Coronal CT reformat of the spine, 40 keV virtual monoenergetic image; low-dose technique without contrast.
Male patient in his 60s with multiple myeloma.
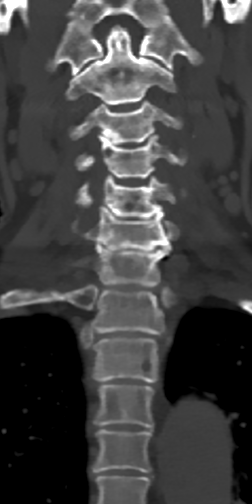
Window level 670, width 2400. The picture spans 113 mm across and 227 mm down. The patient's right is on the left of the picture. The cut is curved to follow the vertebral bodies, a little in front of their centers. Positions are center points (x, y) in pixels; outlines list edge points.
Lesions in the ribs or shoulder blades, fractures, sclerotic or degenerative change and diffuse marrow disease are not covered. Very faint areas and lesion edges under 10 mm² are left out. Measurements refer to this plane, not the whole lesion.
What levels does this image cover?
The image shows C1 to T5.
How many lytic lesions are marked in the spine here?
Six lytic lesions.
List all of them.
- 7 mm lytic lesion, in 2 parts (size of the first), center (129, 75) and center (112, 73).
- 6 mm lytic lesion, at center (124, 157).
- 8 mm lytic lesion, at center (131, 202).
- 17 mm lytic lesion, outline (114, 254) (131, 258) (133, 260) (131, 263) (133, 266) (138, 265) (142, 267) (144, 272) (143, 275) (122, 276) (115, 274) (114, 268) (110, 263) (110, 258).
- 6 mm lytic lesion, at center (146, 364).
- 9 mm lytic lesion, at center (111, 402).